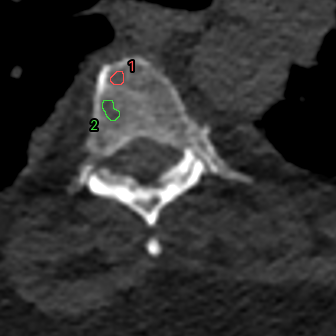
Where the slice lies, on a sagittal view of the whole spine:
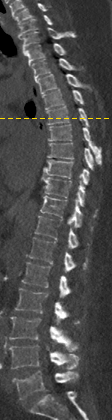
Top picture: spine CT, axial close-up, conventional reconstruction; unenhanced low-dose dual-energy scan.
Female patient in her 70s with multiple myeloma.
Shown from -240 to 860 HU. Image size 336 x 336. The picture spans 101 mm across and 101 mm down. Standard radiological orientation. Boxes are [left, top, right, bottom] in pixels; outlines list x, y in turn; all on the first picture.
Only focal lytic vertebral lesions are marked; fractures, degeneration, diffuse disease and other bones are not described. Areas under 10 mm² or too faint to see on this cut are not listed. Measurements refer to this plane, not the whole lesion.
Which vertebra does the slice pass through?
This is T5.
The vertebra's cross-section is at [87, 58, 203, 223].
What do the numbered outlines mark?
1. Lytic lesion, 4 mm, at [111, 72, 122, 83].
2. Lytic lesion, 6 mm, at [103, 101, 118, 119].